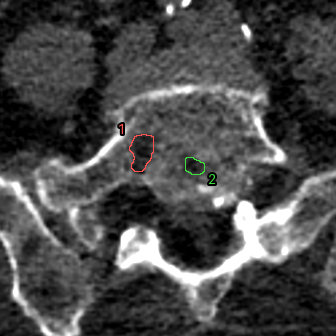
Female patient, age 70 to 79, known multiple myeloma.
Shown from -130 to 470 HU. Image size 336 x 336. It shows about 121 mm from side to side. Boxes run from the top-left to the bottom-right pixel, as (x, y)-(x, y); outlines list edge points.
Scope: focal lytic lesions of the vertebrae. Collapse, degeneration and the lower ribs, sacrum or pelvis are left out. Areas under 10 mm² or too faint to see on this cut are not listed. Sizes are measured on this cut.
Transverse CT image centered on the spine, conventional image; unenhanced low-dose dual-energy scan.
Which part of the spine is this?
Region: lumbar spine.
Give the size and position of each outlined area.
1. Lytic lesion, 14 by 8 mm, at (130, 135)-(152, 170).
2. Lytic lesion, 7 by 5 mm, at (186, 158)-(203, 173).